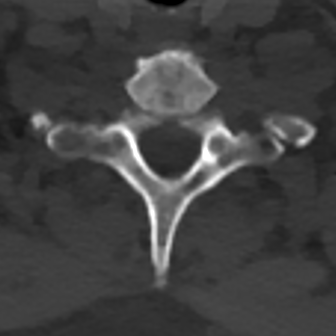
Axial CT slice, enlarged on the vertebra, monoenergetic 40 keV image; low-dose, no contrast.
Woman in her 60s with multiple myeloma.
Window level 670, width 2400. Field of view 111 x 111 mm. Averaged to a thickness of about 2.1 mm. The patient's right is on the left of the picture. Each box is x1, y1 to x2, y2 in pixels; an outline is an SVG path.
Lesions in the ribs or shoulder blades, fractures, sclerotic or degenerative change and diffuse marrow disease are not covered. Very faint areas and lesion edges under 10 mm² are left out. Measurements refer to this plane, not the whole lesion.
Cervical and thoracic spine.
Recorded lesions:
No focal lytic lesion is marked on this image.